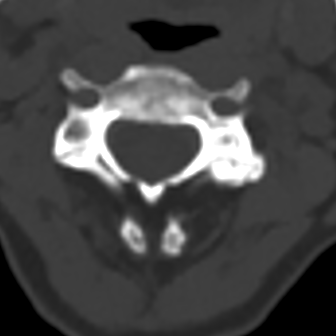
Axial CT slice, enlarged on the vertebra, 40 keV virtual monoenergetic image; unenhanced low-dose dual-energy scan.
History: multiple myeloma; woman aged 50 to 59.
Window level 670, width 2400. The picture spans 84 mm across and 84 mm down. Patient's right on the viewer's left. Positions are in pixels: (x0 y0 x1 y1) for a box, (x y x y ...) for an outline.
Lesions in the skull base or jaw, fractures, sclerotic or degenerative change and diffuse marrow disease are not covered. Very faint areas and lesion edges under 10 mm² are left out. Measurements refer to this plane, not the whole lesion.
The slice lies in the cervical spine.
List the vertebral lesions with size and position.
No lytic lesion was outlined on this cut.